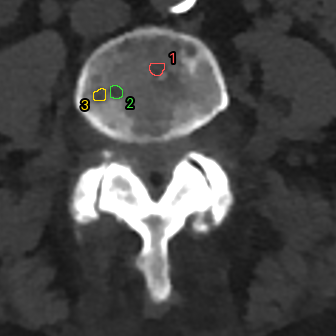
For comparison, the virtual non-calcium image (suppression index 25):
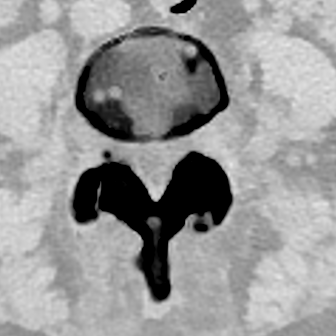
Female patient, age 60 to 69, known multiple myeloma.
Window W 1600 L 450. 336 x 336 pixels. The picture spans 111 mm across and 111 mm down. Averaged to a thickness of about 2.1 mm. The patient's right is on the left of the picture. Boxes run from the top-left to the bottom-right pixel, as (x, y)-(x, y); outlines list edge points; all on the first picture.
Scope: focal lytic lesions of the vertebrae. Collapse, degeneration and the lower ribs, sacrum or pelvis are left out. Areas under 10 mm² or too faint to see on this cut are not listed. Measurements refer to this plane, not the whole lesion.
First image: axial CT of the spine, zoomed in, monoenergetic 40 keV image; low-dose, no contrast.
Region: lumbar spine.
The vertebra's cross-section is at (74, 27)-(229, 301).
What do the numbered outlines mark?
1. Focal osteolytic lesion, 5 x 3 mm, at (150, 64)-(163, 74).
2. Focal osteolytic lesion, 4 x 3 mm, at (111, 86)-(121, 97).
3. Focal osteolytic lesion, 4 x 3 mm, at (94, 89)-(104, 99).